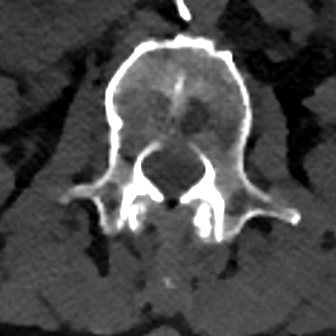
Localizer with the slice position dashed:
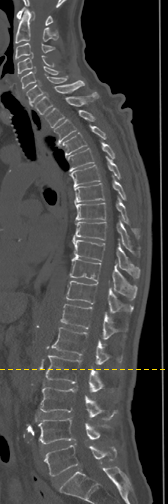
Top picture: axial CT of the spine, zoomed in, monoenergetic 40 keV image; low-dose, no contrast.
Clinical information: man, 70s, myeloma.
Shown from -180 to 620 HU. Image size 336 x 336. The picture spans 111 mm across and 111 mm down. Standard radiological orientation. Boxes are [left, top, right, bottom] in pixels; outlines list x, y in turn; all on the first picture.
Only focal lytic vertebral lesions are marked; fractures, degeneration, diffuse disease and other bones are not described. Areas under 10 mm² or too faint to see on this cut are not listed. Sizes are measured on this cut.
Levels in the slice: L1 and L2.
L2 lies at [69, 37, 299, 239].
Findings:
Lytic lesion, 12 x 8 mm, at [180, 97, 208, 133].